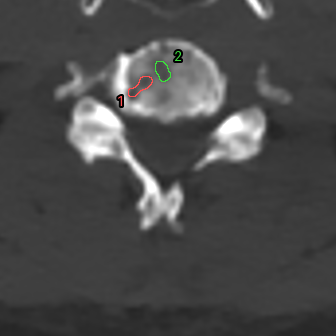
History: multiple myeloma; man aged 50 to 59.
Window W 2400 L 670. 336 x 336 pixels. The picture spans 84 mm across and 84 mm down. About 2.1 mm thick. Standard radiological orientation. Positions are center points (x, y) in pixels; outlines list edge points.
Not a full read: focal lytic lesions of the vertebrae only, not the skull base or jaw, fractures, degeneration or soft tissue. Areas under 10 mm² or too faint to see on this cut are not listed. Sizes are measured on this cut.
Spine CT, axial close-up, virtual monoenergetic reconstruction at 40 keV; non-contrast, dual-layer spectral CT.
Cervical spine.
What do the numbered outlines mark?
1. Lytic lesion, 7 by 2 mm, at center (140, 86).
2. 5 by 3 mm lytic lesion, at center (162, 71).